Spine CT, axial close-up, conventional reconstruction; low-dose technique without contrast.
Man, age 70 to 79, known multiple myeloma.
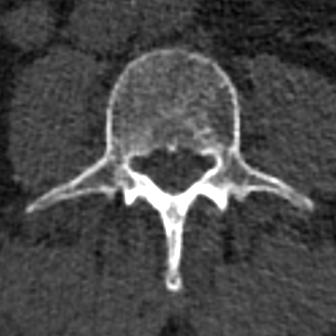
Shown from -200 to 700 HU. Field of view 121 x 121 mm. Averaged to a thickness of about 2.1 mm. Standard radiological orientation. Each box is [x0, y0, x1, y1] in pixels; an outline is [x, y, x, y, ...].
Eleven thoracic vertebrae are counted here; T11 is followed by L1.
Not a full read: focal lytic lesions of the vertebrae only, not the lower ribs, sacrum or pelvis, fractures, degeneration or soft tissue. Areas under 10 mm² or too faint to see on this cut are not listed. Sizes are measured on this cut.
The slice lies in the lumbar spine.
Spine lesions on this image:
21 x 8 mm osteolytic lesion, at [210, 88, 233, 144]. 7 x 5 mm osteolytic lesion, at [229, 167, 246, 182].
Summary: two osteolytic lesions. Largest: 21 x 8 mm.